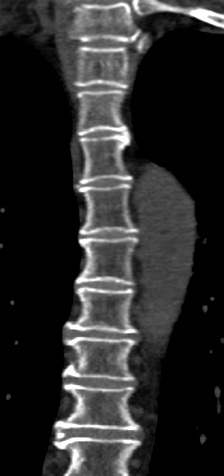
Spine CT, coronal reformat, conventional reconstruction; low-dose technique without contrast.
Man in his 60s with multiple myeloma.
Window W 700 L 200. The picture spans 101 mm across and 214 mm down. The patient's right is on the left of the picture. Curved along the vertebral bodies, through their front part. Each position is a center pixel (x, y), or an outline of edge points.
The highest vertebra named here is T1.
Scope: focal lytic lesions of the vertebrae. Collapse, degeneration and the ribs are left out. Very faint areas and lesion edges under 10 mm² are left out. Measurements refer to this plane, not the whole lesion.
The image shows T1 to T10.
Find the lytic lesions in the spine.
6 mm osteolytic lesion, at center (98, 70). Osteolytic lesion, 9 mm, at center (117, 217). 12 mm osteolytic lesion, outline (107, 257) (114, 257) (114, 261) (117, 264) (123, 265) (121, 269) (123, 272) (122, 276) (98, 274) (98, 265) (107, 262) (110, 259). Osteolytic lesion, 6 mm, at center (111, 303). Partly shown osteolytic lesion, outline (91, 443) (111, 444) (114, 448) (116, 452) (114, 460) (116, 467) (111, 475) (94, 475) (83, 465) (83, 462) (87, 460) (85, 451).
Summary: five osteolytic lesions.